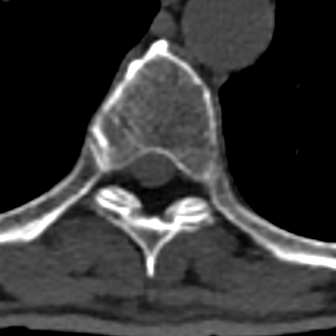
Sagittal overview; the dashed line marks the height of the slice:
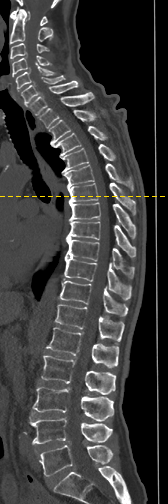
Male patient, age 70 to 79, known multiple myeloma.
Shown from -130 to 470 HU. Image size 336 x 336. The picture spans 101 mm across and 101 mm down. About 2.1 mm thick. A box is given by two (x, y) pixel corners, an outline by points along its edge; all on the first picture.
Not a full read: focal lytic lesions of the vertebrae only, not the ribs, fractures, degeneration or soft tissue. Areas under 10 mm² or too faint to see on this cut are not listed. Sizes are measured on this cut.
First image: spine CT, axial close-up, monoenergetic 80 keV image; low-dose technique without contrast.
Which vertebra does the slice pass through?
The slice cuts parts of T6 and T7.
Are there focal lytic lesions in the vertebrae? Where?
No lytic lesion was outlined on this cut.